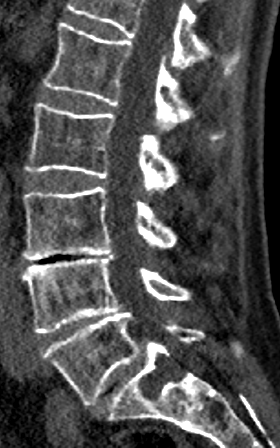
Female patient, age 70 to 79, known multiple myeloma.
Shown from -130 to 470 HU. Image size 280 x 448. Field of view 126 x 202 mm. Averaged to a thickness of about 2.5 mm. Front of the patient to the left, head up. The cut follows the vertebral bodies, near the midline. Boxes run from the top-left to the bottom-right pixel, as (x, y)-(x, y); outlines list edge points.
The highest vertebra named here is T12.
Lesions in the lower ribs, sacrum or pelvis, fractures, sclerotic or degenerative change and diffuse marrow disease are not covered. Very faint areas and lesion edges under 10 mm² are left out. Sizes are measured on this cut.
Spine CT, sagittal reformat, conventional reconstruction; low-dose technique without contrast.
The image shows T12 to L5.
Levels:
T12: (67, 0)-(236, 72); L1: (45, 24)-(190, 128); L2: (26, 104)-(176, 189); L3: (25, 188)-(175, 258); L4: (23, 260)-(188, 331); L5: (45, 313)-(201, 404)
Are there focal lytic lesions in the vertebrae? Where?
Lytic lesion, 9 by 3 mm, at (61, 122)-(67, 141). 6 by 5 mm lytic lesion, at (32, 203)-(44, 213). Lytic lesion, 21 by 10 mm, at (79, 194)-(100, 238); about 20 HU inside. 5 by 4 mm lytic lesion, at (81, 277)-(91, 286). Lytic lesion, 10 by 8 mm, at (99, 324)-(119, 344); about 0 HU inside.
Total: five lytic lesions. The largest measures 21 by 10 mm.